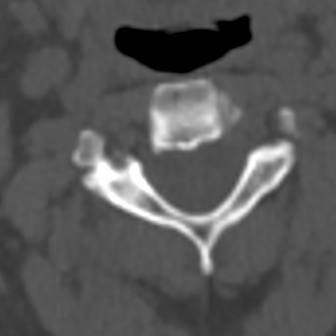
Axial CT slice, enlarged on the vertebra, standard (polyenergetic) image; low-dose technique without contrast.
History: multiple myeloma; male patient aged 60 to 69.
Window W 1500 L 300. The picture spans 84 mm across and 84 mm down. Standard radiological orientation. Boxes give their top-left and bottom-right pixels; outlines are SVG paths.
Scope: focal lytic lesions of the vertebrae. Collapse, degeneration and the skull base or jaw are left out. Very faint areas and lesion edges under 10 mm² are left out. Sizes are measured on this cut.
The slice passes through C2.
C2 lies at x1=72 y1=80 x2=294 y2=273.
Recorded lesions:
No lytic lesion is recorded on this cut.